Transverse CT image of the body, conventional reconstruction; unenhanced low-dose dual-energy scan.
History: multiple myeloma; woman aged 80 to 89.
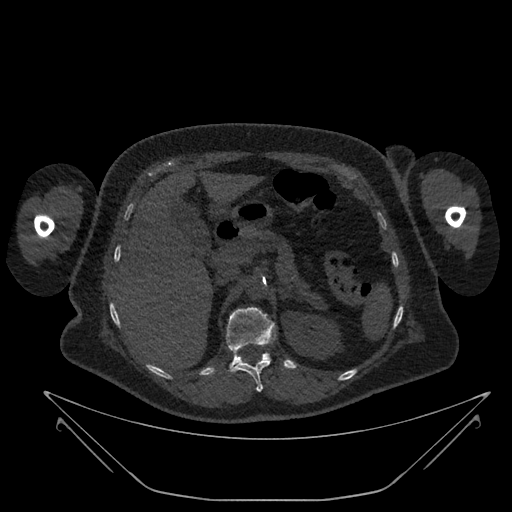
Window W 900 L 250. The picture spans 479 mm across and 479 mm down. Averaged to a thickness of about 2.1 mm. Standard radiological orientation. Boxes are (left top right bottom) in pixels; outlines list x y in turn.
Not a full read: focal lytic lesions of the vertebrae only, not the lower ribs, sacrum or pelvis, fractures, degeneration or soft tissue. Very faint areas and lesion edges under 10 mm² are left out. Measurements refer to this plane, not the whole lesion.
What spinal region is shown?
Thoracic and lumbar spine.
Levels in the slice: T12 and L1.
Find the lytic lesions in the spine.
No lytic lesion is recorded on this cut.